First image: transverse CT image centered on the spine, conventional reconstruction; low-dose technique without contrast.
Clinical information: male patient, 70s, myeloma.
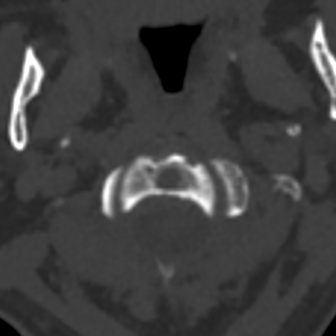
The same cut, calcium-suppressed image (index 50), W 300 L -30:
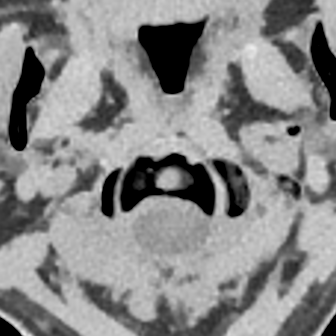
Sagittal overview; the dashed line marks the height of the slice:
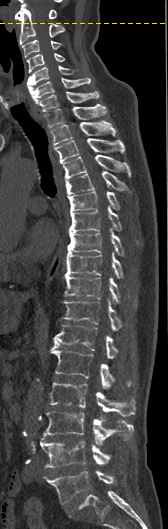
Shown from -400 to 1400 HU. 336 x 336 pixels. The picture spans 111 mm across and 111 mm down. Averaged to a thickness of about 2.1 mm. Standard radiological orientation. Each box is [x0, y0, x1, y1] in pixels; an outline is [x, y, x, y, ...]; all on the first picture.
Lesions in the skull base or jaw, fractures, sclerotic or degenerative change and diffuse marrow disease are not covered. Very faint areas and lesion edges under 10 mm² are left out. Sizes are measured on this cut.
Levels in the slice: C1 and C2.
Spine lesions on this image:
9 mm focal osteolytic lesion, at [156, 168, 179, 188]; mean about 50 HU.
In all, one focal osteolytic lesion on this image.